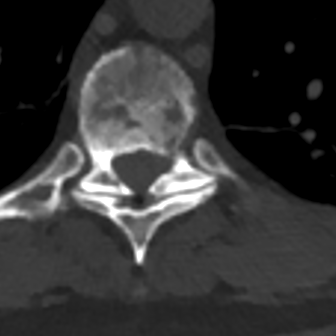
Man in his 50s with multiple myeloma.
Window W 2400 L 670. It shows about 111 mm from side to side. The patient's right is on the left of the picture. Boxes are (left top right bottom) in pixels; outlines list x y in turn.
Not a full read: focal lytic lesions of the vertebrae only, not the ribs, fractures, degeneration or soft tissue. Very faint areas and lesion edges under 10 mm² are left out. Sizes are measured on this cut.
Spine CT, axial close-up, virtual monoenergetic reconstruction at 40 keV; unenhanced low-dose dual-energy scan.
Region: thoracic spine.
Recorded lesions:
Focal osteolytic lesion, 8 by 2 mm, at (102 109 124 114).